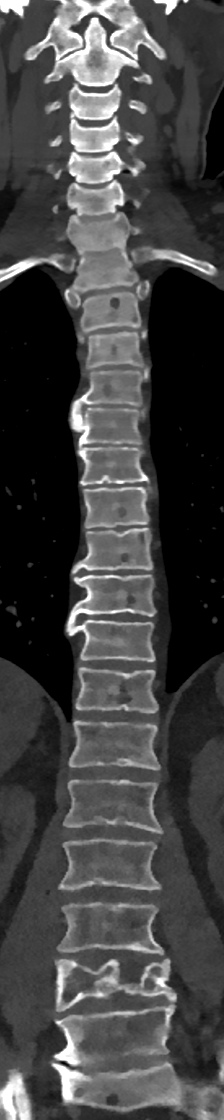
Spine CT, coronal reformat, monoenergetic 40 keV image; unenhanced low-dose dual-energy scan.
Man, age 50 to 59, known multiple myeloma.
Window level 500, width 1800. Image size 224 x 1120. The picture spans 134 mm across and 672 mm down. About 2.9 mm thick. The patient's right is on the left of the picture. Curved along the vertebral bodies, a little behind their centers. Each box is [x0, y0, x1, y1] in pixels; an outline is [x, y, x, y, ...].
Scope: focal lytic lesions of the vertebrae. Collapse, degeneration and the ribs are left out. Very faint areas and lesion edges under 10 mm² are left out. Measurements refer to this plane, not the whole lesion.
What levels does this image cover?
The image shows C1 to L5.
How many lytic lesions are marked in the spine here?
14 lytic lesions.
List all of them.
Lytic lesion, 9 x 5 mm, at [117, 223, 128, 231].
Lytic lesion, 7 x 6 mm, at [110, 298, 119, 308].
Lytic lesion, 7 x 5 mm, at [103, 385, 110, 396].
Lytic lesion, 7 x 5 mm, at [118, 507, 125, 517].
Lytic lesion, 6 x 4 mm, at [121, 554, 127, 561].
Lytic lesion, 6 x 3 mm, at [138, 533, 143, 542].
Lytic lesion, 6 x 5 mm, at [127, 594, 135, 604].
Lytic lesion, 12 x 8 mm, at [118, 684, 131, 703].
Lytic lesion, 8 x 3 mm, at [83, 731, 96, 735].
Lytic lesion, 14 x 8 mm, at [78, 908, 90, 930].
Lytic lesion, 14 x 10 mm, at [125, 910, 146, 928].
Lytic lesion, 24 x 16 mm, outline [74, 968, 79, 968, 96, 976, 96, 980, 93, 981, 91, 988, 78, 991, 70, 1001, 65, 1001, 63, 998, 63, 992, 67, 986, 66, 979, 72, 973].
Lytic lesion, 7 x 6 mm, at [144, 978, 154, 988].
Lytic lesion, 8 x 6 mm, at [126, 1022, 137, 1032].